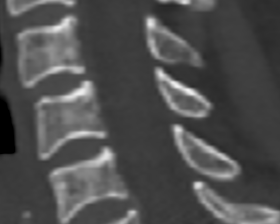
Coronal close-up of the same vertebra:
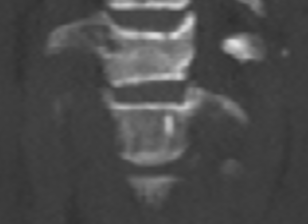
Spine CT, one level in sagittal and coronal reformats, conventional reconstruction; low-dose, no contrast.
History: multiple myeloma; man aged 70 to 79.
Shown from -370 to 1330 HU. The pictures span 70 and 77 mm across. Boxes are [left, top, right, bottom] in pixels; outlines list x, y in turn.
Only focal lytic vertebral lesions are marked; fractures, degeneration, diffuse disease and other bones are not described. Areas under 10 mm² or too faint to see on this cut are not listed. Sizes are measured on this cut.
Region: cervical spine.
Centered on C4. Also in view: C2, C3, C5 and C6.
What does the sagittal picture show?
No lytic lesion is recorded on this cut.
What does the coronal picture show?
No lytic lesion is recorded on this cut.